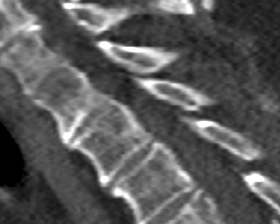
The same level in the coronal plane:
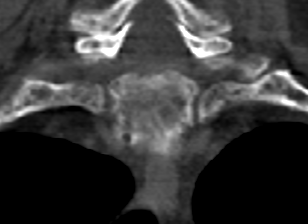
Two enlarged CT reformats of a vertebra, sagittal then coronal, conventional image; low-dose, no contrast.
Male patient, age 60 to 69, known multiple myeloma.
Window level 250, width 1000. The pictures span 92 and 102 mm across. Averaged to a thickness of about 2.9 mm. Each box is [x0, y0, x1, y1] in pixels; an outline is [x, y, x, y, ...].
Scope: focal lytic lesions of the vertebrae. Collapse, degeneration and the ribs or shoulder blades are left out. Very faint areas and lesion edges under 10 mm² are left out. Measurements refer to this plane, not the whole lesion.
Region: cervical and thoracic spine.
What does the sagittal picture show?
| Label | Size on this cut | Position |
|---|---|---|
| lytic lesion | 4 x 3 mm | [151, 160, 162, 170] |
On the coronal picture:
| Finding | Size | Location |
|---|---|---|
| lytic lesion | 10 x 7 mm | outline [173, 97, 179, 97, 183, 101, 181, 105, 172, 106, 177, 114, 176, 121, 164, 119, 158, 115, 159, 109, 172, 105] |